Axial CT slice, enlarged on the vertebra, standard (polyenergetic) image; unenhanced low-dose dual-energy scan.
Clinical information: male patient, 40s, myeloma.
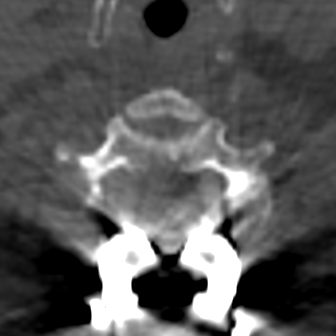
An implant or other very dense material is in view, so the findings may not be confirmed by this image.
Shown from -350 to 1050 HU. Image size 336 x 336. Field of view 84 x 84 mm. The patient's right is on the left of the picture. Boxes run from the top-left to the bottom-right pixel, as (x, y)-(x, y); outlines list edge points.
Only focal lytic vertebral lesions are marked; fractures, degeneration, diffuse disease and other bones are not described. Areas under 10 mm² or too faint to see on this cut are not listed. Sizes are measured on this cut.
Cervical spine.
The slice cuts parts of C5, C6 and C7.
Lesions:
No focal lytic lesion is marked on this image.